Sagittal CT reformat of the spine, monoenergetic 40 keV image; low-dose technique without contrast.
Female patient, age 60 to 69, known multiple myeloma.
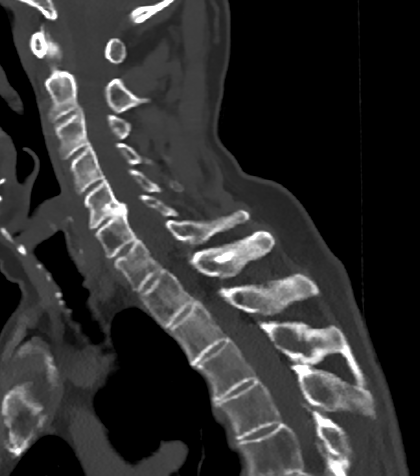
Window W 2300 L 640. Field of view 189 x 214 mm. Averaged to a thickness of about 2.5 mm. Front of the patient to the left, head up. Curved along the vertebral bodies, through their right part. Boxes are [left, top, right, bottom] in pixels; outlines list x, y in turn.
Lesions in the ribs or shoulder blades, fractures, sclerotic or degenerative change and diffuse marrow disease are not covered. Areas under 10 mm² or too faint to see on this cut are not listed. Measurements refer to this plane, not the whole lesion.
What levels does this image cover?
Levels shown: C1 to T6.
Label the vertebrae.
C1: [30, 31, 124, 63]
C2: [44, 44, 145, 119]
C3: [55, 110, 130, 157]
C4: [70, 143, 139, 190]
C5: [85, 170, 179, 227]
C6: [96, 195, 176, 257]
C7: [114, 209, 248, 290]
T1: [142, 231, 273, 326]
T2: [171, 274, 317, 364]
T3: [197, 322, 361, 400]
T4: [219, 364, 373, 438]
T5: [240, 412, 349, 475]
T6: [297, 459, 346, 475]
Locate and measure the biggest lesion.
Lytic lesion, 1.6 x 0.8 cm, outline [284, 330, 288, 330, 293, 337, 308, 343, 310, 347, 308, 352, 288, 349, 278, 343, 276, 341, 278, 334, 282, 333].
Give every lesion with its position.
Lytic lesion, 0.9 x 0.6 cm, at [103, 232, 121, 247].
Lytic lesion, 0.7 x 0.2 cm, at [158, 308, 172, 313].
Lytic lesion, 1.6 x 0.8 cm, outline [284, 330, 288, 330, 293, 337, 308, 343, 310, 347, 308, 352, 288, 349, 278, 343, 276, 341, 278, 334, 282, 333].
Lytic lesion, 1.4 x 0.7 cm, outline [282, 431, 286, 432, 289, 438, 286, 442, 287, 447, 290, 449, 286, 461, 282, 459, 278, 452, 278, 446, 275, 441, 276, 437].